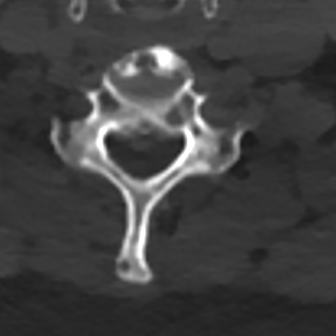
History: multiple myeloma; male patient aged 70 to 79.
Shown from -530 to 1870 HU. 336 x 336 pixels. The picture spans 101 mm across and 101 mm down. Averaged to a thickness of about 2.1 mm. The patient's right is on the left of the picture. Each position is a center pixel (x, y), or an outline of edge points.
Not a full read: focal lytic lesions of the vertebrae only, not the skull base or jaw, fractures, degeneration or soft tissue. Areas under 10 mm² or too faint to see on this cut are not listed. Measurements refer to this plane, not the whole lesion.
Axial CT slice, enlarged on the vertebra, 40 keV virtual monoenergetic image; unenhanced low-dose dual-energy scan.
Cervical spine.
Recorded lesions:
| Label | Size on this cut | Position |
|---|---|---|
| focal lytic lesion | 6 x 4 mm | center (145, 62) |
| focal lytic lesion | 6 x 3 mm | center (108, 99) |
| focal lytic lesion | 5 x 5 mm | center (172, 115) |